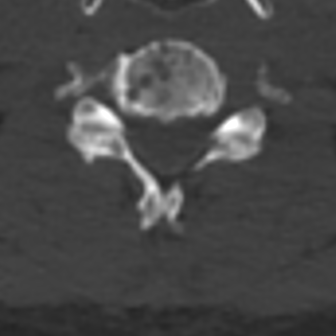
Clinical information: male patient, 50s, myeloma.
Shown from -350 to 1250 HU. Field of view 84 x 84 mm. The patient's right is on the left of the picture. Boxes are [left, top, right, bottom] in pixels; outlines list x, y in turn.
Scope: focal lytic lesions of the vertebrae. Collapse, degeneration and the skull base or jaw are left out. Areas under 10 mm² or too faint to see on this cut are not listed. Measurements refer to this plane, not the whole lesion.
Axial CT slice, enlarged on the vertebra, conventional reconstruction; non-contrast, dual-layer spectral CT.
Cervical spine.
Spine lesions on this image:
Focal lytic lesion, 7 by 2 mm, at [129, 77, 151, 95]. 5 by 3 mm focal lytic lesion, at [156, 62, 169, 80].
Summary: two focal lytic lesions. Largest: 7 by 2 mm.